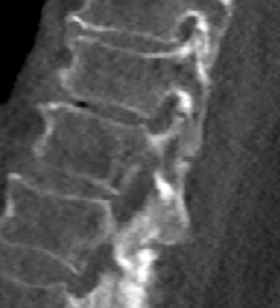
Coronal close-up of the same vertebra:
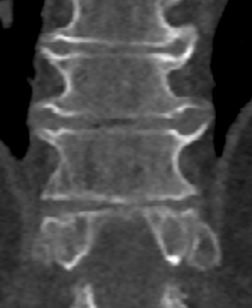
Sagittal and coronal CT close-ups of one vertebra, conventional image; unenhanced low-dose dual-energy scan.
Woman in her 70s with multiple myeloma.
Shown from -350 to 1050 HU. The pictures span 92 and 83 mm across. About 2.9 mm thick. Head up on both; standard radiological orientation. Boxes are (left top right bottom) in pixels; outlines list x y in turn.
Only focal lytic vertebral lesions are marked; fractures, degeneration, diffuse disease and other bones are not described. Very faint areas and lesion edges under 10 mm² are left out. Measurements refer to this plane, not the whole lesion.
Thoracic and lumbar spine.
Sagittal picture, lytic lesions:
Focal osteolytic lesion, partly shown, outline (96 0 104 0 104 5 111 0 158 0 158 2 147 10 89 11); attenuation near 50 HU. Focal osteolytic lesion, 1.1 x 0.8 cm, outline (103 142 110 147 110 160 107 171 101 175 91 171 87 161 91 159 89 154 102 149); attenuation near 0 HU.
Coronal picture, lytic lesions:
Partly shown focal osteolytic lesion, outline (93 0 108 2 127 0 130 12 125 19 130 22 112 23 110 21 116 20 121 15 113 10 105 10 95 17 96 21 86 23 88 15 82 10); attenuation near 50 HU. Focal osteolytic lesion, 1.1 x 0.5 cm, outline (86 152 98 174 95 182 90 186 82 179 82 158); attenuation near 0 HU.
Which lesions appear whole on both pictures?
Sagittal (87 142 110 175) matches coronal (82 152 98 186); AP 8 mm, transverse 5 mm, craniocaudal 11 mm.